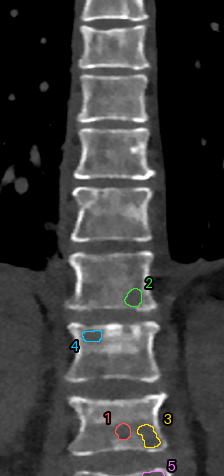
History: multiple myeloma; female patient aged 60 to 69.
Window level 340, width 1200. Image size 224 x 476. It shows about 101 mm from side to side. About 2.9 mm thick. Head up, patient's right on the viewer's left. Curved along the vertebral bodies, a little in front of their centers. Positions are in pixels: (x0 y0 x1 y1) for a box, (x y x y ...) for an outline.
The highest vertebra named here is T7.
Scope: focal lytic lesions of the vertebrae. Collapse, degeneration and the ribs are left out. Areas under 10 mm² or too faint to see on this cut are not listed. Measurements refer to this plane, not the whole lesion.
Coronal reconstruction of a spine CT, virtual monoenergetic reconstruction at 40 keV; unenhanced low-dose dual-energy scan.
Levels shown: T7 to L3.
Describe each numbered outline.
1. Lytic lesion, 7 x 6 mm, at (116 424 129 438).
2. Lytic lesion, 8 x 6 mm, at (125 289 140 305).
3. Lytic lesion, 11 x 7 mm, at (138 425 159 446).
4. Lytic lesion, 8 x 4 mm, at (83 331 100 340).
5. Lytic lesion, partly visible, at (143 472 163 475).